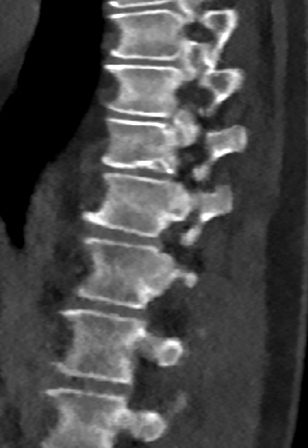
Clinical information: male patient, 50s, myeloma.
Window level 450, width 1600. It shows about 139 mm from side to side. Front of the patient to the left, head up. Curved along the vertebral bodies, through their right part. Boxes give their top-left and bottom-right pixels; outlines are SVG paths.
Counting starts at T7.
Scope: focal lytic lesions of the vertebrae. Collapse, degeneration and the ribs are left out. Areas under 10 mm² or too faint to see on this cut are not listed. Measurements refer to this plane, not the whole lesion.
Sagittal CT reformat of the spine, 40 keV virtual monoenergetic image; non-contrast, dual-layer spectral CT.
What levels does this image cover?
Vertebrae in view: T7 to L2.
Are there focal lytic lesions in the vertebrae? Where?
- Focal osteolytic lesion, 6 x 5 mm, at x1=213 y1=77 x2=225 y2=88.